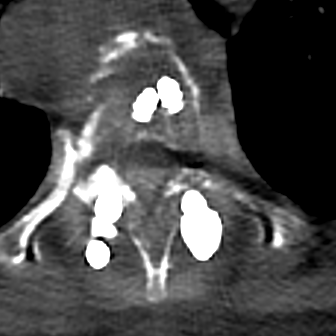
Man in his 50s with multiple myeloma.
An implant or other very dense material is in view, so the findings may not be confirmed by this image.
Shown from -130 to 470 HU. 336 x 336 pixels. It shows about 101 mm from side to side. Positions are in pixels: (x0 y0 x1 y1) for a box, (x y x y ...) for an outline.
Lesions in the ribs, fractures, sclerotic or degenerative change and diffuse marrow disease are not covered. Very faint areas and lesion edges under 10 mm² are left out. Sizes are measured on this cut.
Axial CT slice, enlarged on the vertebra, conventional image; unenhanced low-dose dual-energy scan.
The slice lies in the thoracic spine.
Vertebra: (79 36 199 295).
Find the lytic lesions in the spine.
No lytic lesion was outlined on this cut.